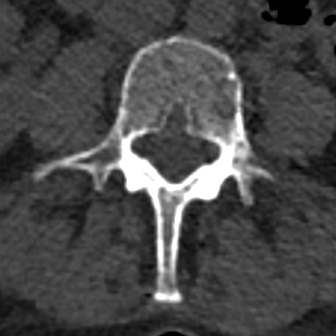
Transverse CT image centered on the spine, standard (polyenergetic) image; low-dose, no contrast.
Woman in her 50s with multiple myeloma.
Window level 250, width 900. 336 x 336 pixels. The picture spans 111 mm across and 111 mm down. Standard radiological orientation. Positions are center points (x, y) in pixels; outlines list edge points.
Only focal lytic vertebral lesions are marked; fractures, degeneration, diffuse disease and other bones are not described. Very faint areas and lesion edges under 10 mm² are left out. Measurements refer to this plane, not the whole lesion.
The slice lies in the lumbar spine.
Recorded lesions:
| Finding | Size | Location |
|---|---|---|
| lytic lesion | 8 by 6 mm | center (223, 107) |